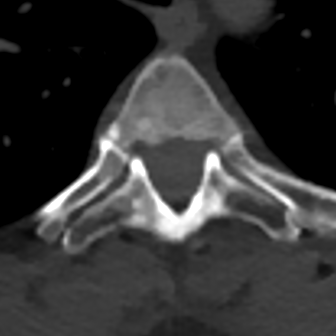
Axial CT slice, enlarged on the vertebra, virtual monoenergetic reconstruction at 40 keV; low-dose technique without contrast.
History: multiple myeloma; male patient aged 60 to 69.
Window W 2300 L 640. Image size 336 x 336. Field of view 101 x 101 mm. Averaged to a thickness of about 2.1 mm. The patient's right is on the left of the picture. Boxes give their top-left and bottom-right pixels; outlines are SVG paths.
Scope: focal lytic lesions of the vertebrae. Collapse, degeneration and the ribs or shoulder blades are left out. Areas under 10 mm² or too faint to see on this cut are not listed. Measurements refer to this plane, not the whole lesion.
The slice lies in the thoracic spine.
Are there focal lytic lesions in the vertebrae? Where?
No lytic lesion was outlined on this cut.